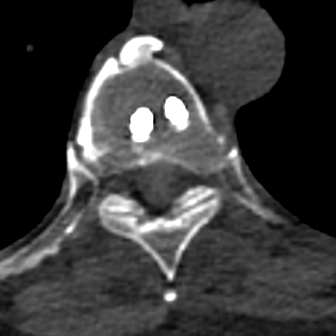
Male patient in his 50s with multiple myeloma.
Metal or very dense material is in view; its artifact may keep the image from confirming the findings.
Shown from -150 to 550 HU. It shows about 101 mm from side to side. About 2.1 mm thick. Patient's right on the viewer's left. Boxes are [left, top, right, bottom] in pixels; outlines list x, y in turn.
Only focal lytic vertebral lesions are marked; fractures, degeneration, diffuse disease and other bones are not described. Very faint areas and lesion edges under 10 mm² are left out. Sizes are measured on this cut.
Axial CT of the spine, zoomed in, conventional image; non-contrast, dual-layer spectral CT.
The slice lies in the thoracic spine.
Vertebra: [79, 36, 222, 277].
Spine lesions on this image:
No lytic lesion is recorded on this cut.